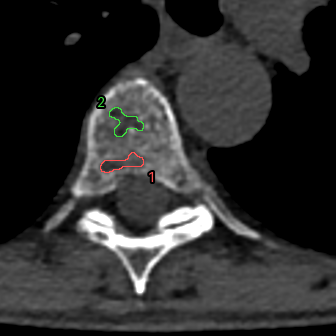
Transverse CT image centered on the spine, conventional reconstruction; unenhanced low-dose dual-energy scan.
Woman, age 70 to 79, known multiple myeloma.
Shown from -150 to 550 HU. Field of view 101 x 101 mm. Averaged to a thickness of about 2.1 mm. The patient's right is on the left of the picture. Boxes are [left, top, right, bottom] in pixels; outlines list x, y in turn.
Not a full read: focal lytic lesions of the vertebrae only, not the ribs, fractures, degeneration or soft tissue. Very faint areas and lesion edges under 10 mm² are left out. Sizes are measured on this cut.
Region: thoracic spine.
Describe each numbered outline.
1. Osteolytic lesion, 13 x 4 mm, outline [132, 153, 141, 158, 140, 165, 122, 165, 108, 171, 102, 170, 101, 166, 105, 161, 125, 161].
2. Osteolytic lesion, 11 x 7 mm, outline [115, 108, 126, 117, 135, 117, 142, 124, 141, 129, 127, 127, 121, 135, 117, 135, 115, 129, 121, 122, 110, 115].